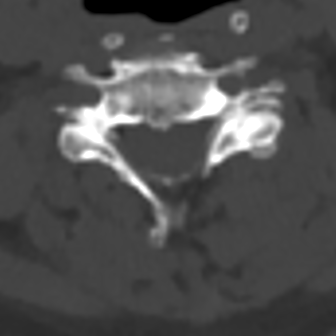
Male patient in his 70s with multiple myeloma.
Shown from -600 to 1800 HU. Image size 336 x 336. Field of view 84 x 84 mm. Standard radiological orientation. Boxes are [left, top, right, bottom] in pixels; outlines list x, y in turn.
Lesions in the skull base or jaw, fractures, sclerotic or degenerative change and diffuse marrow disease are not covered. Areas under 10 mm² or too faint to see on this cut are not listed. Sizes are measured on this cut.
Axial CT of the spine, zoomed in, 40 keV virtual monoenergetic image; low-dose technique without contrast.
The slice lies in the cervical spine.
Lesions:
No lytic lesion is recorded on this cut.